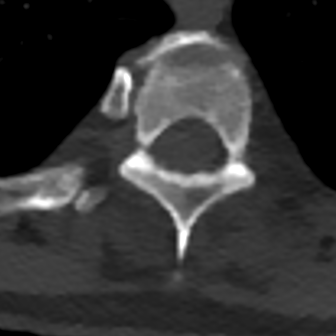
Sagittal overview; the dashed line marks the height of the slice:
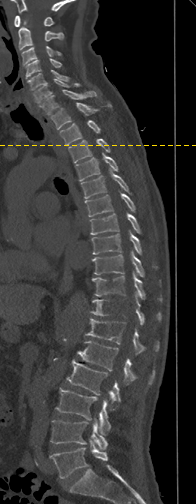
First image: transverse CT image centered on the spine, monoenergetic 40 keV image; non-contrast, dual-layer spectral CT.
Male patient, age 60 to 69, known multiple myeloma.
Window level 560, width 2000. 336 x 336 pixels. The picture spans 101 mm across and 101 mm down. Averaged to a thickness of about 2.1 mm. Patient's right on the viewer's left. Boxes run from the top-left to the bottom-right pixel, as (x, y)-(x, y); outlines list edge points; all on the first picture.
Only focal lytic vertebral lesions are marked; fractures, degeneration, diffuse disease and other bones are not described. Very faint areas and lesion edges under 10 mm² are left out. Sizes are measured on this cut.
The slice cuts parts of T2, T3 and T4.
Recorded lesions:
No lytic lesion is recorded on this cut.